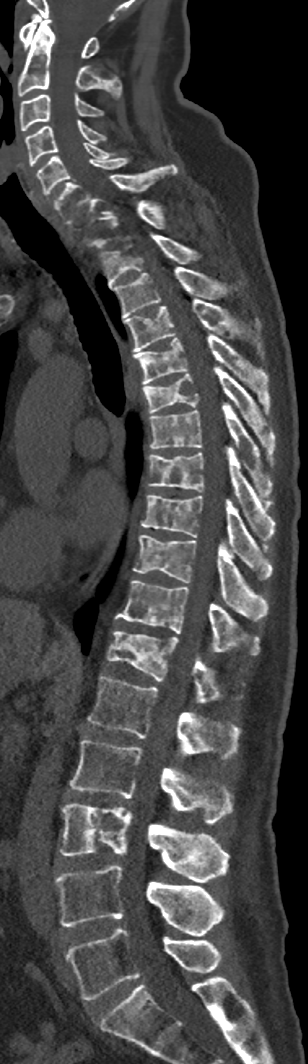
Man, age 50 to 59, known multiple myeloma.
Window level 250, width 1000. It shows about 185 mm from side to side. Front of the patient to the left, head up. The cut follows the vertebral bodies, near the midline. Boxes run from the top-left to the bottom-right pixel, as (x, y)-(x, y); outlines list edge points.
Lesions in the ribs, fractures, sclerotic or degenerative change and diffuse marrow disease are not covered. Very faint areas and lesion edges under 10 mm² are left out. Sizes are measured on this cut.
Sagittal CT reformat of the spine, standard (polyenergetic) image; unenhanced low-dose dual-energy scan.
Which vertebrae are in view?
Vertebrae in view: C1 to L5.
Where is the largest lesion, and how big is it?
Osteolytic lesion, 29 mm, seen as 2 separate areas, of which the first was measured, outline (77, 188) (82, 190) (85, 196) (76, 205) (87, 206) (88, 213) (93, 213) (98, 203) (105, 205) (105, 209) (100, 211) (101, 215) (91, 216) (89, 220) (90, 224) (96, 220) (105, 223) (96, 227) (90, 233) (87, 228) (75, 227) (75, 222) (65, 219) (62, 214) (61, 206) (63, 205) (63, 201) and outline (103, 228) (108, 228) (112, 230) (114, 232) (113, 238) (115, 240) (122, 239) (126, 241) (126, 245) (123, 247) (125, 249) (134, 247) (137, 252) (136, 255) (121, 255) (120, 250) (108, 244) (112, 240) (111, 238) (103, 238) (98, 235) (98, 232).
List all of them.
- Osteolytic lesion, 12 mm, at (28, 56)-(45, 74).
- Osteolytic lesion, 8 mm, at (42, 139)-(52, 150).
- Osteolytic lesion, 6 mm, at (44, 166)-(51, 174).
- Osteolytic lesion, 29 mm, seen as 2 separate areas, of which the first was measured, outline (77, 188) (82, 190) (85, 196) (76, 205) (87, 206) (88, 213) (93, 213) (98, 203) (105, 205) (105, 209) (100, 211) (101, 215) (91, 216) (89, 220) (90, 224) (96, 220) (105, 223) (96, 227) (90, 233) (87, 228) (75, 227) (75, 222) (65, 219) (62, 214) (61, 206) (63, 205) (63, 201) and outline (103, 228) (108, 228) (112, 230) (114, 232) (113, 238) (115, 240) (122, 239) (126, 241) (126, 245) (123, 247) (125, 249) (134, 247) (137, 252) (136, 255) (121, 255) (120, 250) (108, 244) (112, 240) (111, 238) (103, 238) (98, 235) (98, 232).
- Osteolytic lesion, 9 mm, at (144, 280)-(156, 289).
- Osteolytic lesion, 8 mm, seen as 2 separate areas, of which the first was measured, (139, 334)-(150, 342) and (135, 322)-(145, 329).
- Osteolytic lesion, 12 mm, at (161, 324)-(179, 333).
- Osteolytic lesion, 11 mm, seen as 2 separate areas, of which the first was measured, (155, 355)-(167, 371) and (148, 369)-(155, 376).
- Osteolytic lesion, 13 mm, at (179, 381)-(197, 400).
- Osteolytic lesion, 14 mm, at (238, 448)-(253, 467).
- Osteolytic lesion, 10 mm, seen as 2 separate areas, of which the first was measured, (169, 467)-(180, 482) and (148, 473)-(160, 482).
- Osteolytic lesion, 12 mm, at (156, 511)-(172, 526).
- Osteolytic lesion, 11 mm, at (129, 602)-(147, 618).
- Osteolytic lesion, 15 mm, at (110, 650)-(134, 658).
- Osteolytic lesion, 5 mm, at (153, 663)-(158, 669).
- Osteolytic lesion, 15 mm, seen as 2 separate areas, of which the first was measured, (101, 813)-(123, 830) and (95, 835)-(108, 849).
- Osteolytic lesion, 5 mm, at (112, 836)-(118, 843).
- Osteolytic lesion, 17 mm, at (101, 886)-(118, 911).
- Osteolytic lesion, 17 mm, at (114, 939)-(126, 967).